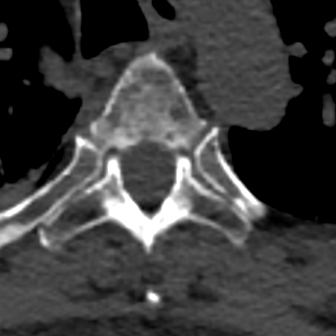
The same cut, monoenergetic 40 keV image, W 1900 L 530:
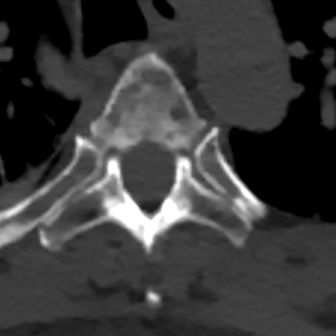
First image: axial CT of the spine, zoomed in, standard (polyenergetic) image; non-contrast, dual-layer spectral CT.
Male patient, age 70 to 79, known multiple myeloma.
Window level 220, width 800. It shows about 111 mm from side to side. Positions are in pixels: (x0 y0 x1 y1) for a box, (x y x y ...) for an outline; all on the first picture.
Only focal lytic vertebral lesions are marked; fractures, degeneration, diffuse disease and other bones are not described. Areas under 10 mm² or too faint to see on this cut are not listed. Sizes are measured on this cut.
Region: thoracic spine.
Levels in the slice: T4 and T5.
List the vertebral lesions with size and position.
[{"label": "lytic lesion", "size": "9 by 5 mm", "location": "(142 71 169 85)"},
{"label": "lytic lesion", "size": "6 by 4 mm", "location": "(171 105 187 119)"}]